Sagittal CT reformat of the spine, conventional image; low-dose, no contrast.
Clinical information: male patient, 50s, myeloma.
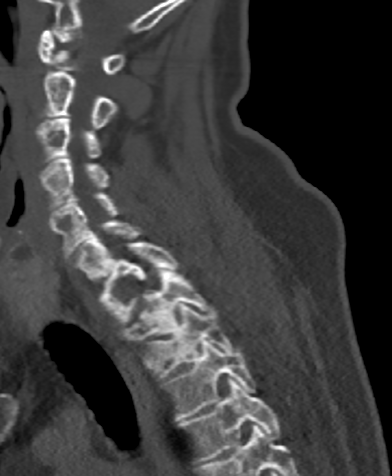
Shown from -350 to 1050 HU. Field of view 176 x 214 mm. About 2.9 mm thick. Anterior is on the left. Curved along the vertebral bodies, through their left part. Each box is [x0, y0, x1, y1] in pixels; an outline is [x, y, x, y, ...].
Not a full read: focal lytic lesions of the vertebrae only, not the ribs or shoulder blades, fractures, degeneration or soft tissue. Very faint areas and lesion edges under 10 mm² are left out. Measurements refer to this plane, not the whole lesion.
Levels shown: C1 to T5.
Findings:
- 9 x 4 mm lytic lesion, at [51, 131, 64, 146].
- 8 x 6 mm lytic lesion, at [58, 215, 70, 231].
- 7 x 3 mm lytic lesion, at [86, 247, 93, 262].
- 4 x 3 mm lytic lesion, at [204, 384, 211, 392].
- 12 x 5 mm lytic lesion, at [200, 427, 222, 442].
- 9 x 7 mm lytic lesion, at [219, 406, 235, 425]; about 90 HU inside.